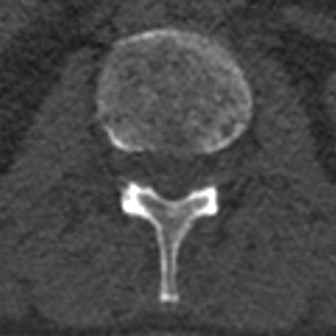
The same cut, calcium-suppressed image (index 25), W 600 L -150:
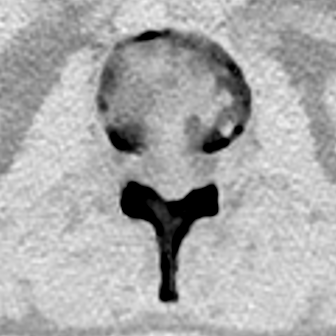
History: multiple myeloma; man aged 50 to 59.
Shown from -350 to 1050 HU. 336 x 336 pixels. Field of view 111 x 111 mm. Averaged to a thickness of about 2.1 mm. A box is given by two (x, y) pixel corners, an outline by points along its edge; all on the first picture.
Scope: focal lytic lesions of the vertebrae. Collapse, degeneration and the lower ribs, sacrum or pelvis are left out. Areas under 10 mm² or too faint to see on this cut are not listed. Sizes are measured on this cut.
First image: axial CT of the spine, zoomed in, conventional reconstruction; non-contrast, dual-layer spectral CT.
Lumbar spine.
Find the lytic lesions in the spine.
2.4 x 1.3 cm osteolytic lesion, outline (163, 84) (172, 86) (172, 107) (176, 107) (180, 113) (186, 131) (185, 147) (180, 150) (179, 155) (174, 153) (171, 157) (168, 154) (165, 155) (164, 149) (159, 146) (158, 124) (145, 124) (145, 113) (150, 110) (151, 102) (154, 112) (159, 108) (159, 90). 1.6 x 1.0 cm osteolytic lesion, at (198, 77)-(229, 125). 0.7 x 0.4 cm osteolytic lesion, at (220, 118)-(236, 136).
Total: three osteolytic lesions. The largest measures 2.4 x 1.3 cm.